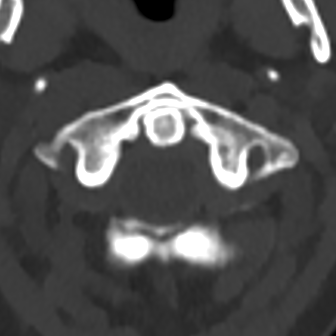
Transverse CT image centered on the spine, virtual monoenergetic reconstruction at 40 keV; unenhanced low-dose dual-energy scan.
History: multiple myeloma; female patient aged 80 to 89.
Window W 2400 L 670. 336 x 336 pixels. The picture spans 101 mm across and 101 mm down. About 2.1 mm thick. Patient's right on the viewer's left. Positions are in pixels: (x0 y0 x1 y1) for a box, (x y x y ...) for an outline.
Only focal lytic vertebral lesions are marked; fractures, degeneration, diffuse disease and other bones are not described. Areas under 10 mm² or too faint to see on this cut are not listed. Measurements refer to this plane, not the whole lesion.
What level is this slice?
The slice cuts parts of C1 and C2.
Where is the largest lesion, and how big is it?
No focal lytic lesion is marked on this image.